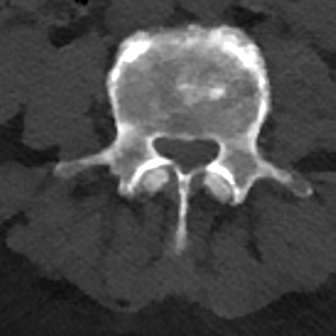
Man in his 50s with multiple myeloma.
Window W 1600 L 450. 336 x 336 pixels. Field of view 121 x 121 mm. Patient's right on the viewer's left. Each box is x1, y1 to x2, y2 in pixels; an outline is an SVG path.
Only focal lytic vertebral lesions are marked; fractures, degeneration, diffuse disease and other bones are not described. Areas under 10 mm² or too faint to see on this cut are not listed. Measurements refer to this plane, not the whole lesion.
Transverse CT image centered on the spine, 40 keV virtual monoenergetic image; non-contrast, dual-layer spectral CT.
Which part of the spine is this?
Lumbar spine.
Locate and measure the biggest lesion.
No focal lytic lesion is marked on this image.